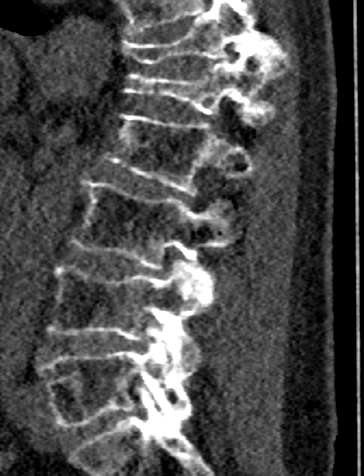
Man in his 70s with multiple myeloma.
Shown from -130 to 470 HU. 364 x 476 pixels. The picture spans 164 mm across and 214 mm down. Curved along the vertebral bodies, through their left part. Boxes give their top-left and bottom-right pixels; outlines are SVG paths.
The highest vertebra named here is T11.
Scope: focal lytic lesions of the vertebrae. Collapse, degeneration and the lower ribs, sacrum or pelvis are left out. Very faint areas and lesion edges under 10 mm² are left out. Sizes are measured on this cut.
Sagittal reconstruction of a spine CT, conventional reconstruction; unenhanced low-dose dual-energy scan.
Vertebrae in view: T11 to L5.
Findings:
Osteolytic lesion, 1.3 x 0.8 cm, at x1=133 y1=1 x2=159 y2=19. Osteolytic lesion, 0.5 x 0.3 cm, at x1=195 y1=37 x2=205 y2=44. 3.5 x 2.0 cm osteolytic lesion, outline M161 128L168 129L172 135L191 129L203 131L202 140L194 148V158L189 160L180 172H171L162 167L155 169L154 165L158 160L152 150L147 152L145 160L132 162L131 156L138 154L139 148L148 150L156 144L159 137L157 132Z. Osteolytic lesion, 3.7 x 2.5 cm, outline M107 190L137 203L140 207L137 216L161 204L166 219L170 221L165 229L166 235L138 231L113 245H104L91 239L90 227L104 216L97 205Z. Osteolytic lesion, 0.9 x 0.6 cm, at x1=191 y1=228 x2=209 y2=242. 1.9 x 0.8 cm osteolytic lesion, outline M57 384H67L72 396V407L79 413L80 417L70 413L65 414L61 411L65 408L58 405L56 402V393L53 388V386Z. 1.1 x 0.7 cm osteolytic lesion, at x1=80 y1=365 x2=96 y2=388.
Summary: seven osteolytic lesions. Largest: 3.7 x 2.5 cm.